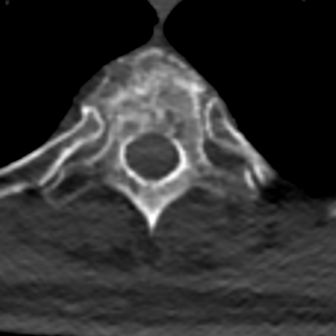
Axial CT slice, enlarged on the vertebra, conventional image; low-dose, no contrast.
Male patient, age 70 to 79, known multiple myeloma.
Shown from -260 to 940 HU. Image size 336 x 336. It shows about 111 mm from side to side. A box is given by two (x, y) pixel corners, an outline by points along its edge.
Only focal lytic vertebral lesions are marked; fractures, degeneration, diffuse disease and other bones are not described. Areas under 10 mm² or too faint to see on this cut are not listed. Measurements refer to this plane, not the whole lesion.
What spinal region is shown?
Thoracic spine.
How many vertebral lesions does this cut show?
One focal lytic lesion.
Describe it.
- 9 mm focal lytic lesion, in 2 parts (size of the first), (109, 65)-(131, 82) and (141, 56)-(152, 70).